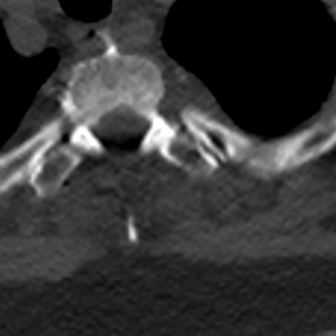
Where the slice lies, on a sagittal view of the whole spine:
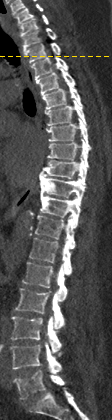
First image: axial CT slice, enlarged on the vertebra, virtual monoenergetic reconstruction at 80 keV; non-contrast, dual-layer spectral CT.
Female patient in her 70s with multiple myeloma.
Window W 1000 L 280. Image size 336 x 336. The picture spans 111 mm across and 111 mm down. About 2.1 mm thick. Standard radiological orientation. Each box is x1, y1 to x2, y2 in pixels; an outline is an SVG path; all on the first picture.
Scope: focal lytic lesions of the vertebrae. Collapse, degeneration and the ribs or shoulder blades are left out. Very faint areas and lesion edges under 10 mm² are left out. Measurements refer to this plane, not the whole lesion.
The slice cuts parts of T1 and T2.
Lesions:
No lytic lesion is recorded on this cut.